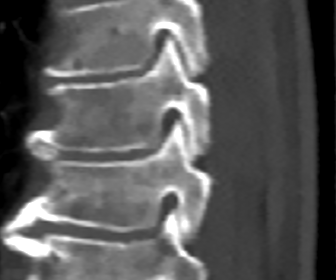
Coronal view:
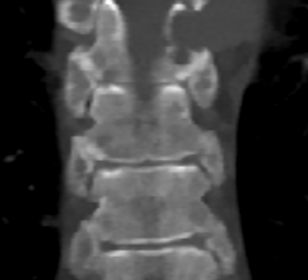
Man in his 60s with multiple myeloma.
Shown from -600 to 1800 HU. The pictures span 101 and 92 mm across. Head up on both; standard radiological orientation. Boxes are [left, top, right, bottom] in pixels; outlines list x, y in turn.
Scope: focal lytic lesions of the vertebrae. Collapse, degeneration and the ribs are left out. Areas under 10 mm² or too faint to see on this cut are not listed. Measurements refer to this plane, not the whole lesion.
Spine CT, one level in sagittal and coronal reformats, monoenergetic 40 keV image; unenhanced low-dose dual-energy scan.
Region: thoracic spine.
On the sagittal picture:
- Focal lytic lesion, 5 mm, at [137, 121, 151, 134].
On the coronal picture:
- Focal lytic lesion, 15 mm, outline [179, 15, 181, 38, 187, 45, 187, 60, 184, 63, 177, 63, 170, 56, 173, 47, 166, 43, 173, 36, 173, 19].
- Focal lytic lesion, 5 mm, at [97, 134, 111, 145].
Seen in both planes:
Sagittal [137, 121, 151, 134] matches coronal [97, 134, 111, 145]; AP 4 mm, transverse 4 mm, craniocaudal 4 mm.